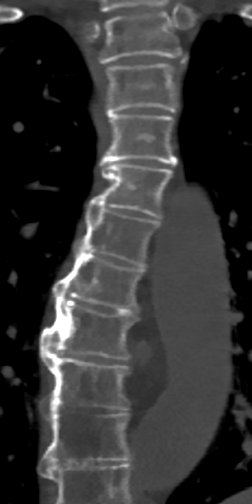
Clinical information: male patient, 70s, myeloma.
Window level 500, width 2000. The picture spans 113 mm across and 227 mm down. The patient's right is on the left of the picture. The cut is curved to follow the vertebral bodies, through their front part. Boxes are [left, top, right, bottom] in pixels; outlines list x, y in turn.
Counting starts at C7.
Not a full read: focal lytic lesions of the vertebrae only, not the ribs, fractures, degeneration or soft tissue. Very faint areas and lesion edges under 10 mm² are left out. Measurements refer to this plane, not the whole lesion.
Coronal CT reformat of the spine, monoenergetic 40 keV image; non-contrast, dual-layer spectral CT.
Vertebrae in view: C7 to T10.
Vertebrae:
C7: [100, 0, 168, 10]; T1: [100, 12, 181, 61]; T2: [106, 64, 179, 113]; T3: [102, 115, 177, 163]; T4: [92, 164, 173, 215]; T5: [83, 205, 158, 266]; T6: [54, 253, 143, 312]; T7: [41, 297, 136, 358]; T8: [43, 351, 129, 409]; T9: [43, 410, 129, 463]; T10: [43, 464, 132, 503]
Lesions:
7 x 5 mm focal osteolytic lesion, at [113, 22, 124, 34]. Focal osteolytic lesion, 6 x 4 mm, at [163, 39, 176, 47]. Focal osteolytic lesion, 8 x 3 mm, at [118, 73, 125, 90]. 9 x 7 mm focal osteolytic lesion, at [152, 120, 168, 137]. 13 x 7 mm focal osteolytic lesion, at [137, 172, 162, 190]. 9 x 6 mm focal osteolytic lesion, at [79, 263, 92, 282]. 8 x 6 mm focal osteolytic lesion, in 2 parts (size of the first), [96, 320, 110, 336] and [80, 314, 91, 328]. 20 x 12 mm focal osteolytic lesion, outline [84, 372, 91, 373, 90, 380, 94, 386, 98, 376, 101, 374, 114, 376, 112, 379, 114, 383, 111, 386, 108, 386, 103, 392, 100, 392, 93, 387, 92, 390, 94, 391, 94, 394, 89, 400, 75, 397, 74, 396, 80, 389, 80, 376]. Focal osteolytic lesion, 24 x 19 mm, in 2 parts (size of the first), outline [73, 415, 93, 416, 95, 418, 93, 424, 101, 428, 99, 435, 101, 449, 96, 456, 88, 453, 79, 458, 72, 450, 64, 447, 65, 443, 59, 437, 61, 427, 59, 420, 63, 416] and [63, 471, 103, 503]. Focal osteolytic lesion, 7 x 4 mm, at [113, 471, 122, 485].
Summary: ten focal osteolytic lesions. Largest: 24 x 19 mm.